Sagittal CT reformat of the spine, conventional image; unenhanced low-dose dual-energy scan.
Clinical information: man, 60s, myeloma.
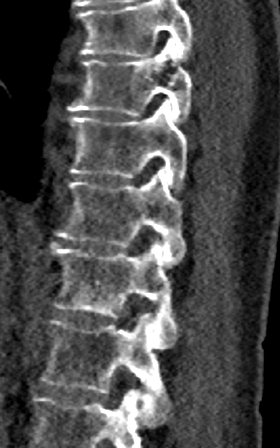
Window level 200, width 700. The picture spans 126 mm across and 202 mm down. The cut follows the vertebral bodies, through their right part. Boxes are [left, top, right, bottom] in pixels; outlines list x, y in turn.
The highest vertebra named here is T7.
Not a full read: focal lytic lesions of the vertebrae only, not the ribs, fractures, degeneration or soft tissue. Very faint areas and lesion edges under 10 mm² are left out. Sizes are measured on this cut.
Vertebrae in view: T7 to L2.
Levels:
T7: [76, 0, 136, 5]; T8: [78, 0, 192, 58]; T9: [68, 39, 192, 122]; T10: [69, 100, 186, 189]; T11: [57, 168, 186, 265]; T12: [51, 242, 177, 348]; L1: [42, 313, 169, 427]; L2: [30, 389, 141, 447]
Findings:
8 x 6 mm osteolytic lesion, at [113, 15, 125, 32].
6 x 5 mm osteolytic lesion, at [141, 36, 151, 47].
10 x 6 mm osteolytic lesion, at [154, 68, 173, 85].
20 x 12 mm osteolytic lesion, outline [124, 127, 132, 127, 131, 131, 142, 139, 131, 143, 128, 147, 128, 154, 120, 153, 121, 149, 117, 148, 118, 144, 115, 138, 110, 138, 108, 141, 101, 141, 101, 128, 106, 128, 114, 134, 120, 129, 117, 128].
17 x 13 mm osteolytic lesion, at [76, 336, 112, 368].